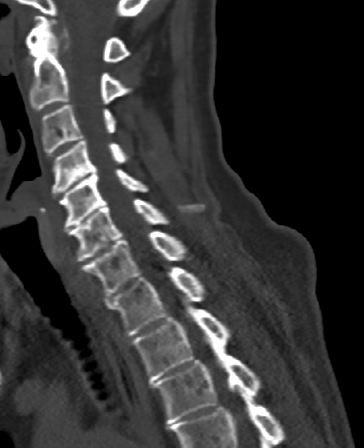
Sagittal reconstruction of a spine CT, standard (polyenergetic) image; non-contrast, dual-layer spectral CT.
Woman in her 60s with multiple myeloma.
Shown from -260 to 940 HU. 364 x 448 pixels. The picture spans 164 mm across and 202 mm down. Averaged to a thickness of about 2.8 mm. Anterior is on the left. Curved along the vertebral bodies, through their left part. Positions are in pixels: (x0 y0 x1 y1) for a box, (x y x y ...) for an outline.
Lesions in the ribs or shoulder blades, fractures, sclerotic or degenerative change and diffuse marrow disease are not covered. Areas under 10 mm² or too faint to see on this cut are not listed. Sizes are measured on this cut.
Vertebrae in view: C1 to T4.
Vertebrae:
C1: (26 17 129 62); C2: (30 32 127 109); C3: (43 105 115 152); C4: (53 141 125 193); C5: (60 169 147 228); C6: (68 198 199 260); C7: (82 230 183 296); T1: (106 268 204 334); T2: (134 307 228 381); T3: (153 341 258 423); T4: (170 393 284 447)
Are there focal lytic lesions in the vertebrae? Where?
| Finding | Size | Location |
|---|---|---|
| lytic lesion | 5 x 3 mm | (41 71 48 81) |
| lytic lesion | 5 x 3 mm | (55 128 63 137) |
| lytic lesion | 6 x 3 mm | (112 257 119 269) |